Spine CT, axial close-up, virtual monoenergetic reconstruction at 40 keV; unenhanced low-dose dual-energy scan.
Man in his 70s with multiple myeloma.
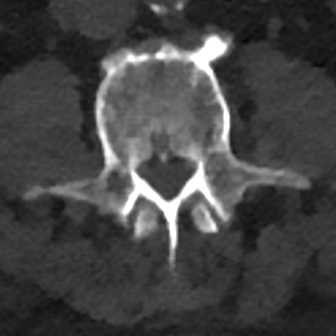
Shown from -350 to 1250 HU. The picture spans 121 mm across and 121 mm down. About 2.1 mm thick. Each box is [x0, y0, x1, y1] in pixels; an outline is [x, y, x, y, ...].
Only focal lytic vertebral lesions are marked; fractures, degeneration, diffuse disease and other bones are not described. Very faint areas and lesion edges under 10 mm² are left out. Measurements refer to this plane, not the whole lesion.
Region: lumbar spine.
The slice cuts parts of L2 and L3.
The vertebra's cross-section is at [49, 37, 307, 244].
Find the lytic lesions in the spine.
[{"label": "osteolytic lesion", "size": "7 by 4 mm", "location": "[107, 124, 117, 142]"},
{"label": "osteolytic lesion", "size": "9 by 7 mm", "location": "outline [114, 170, 125, 179, 127, 184, 122, 193, 107, 189, 107, 180]"},
{"label": "osteolytic lesion", "size": "5 by 3 mm", "location": "[205, 128, 212, 139]"}]